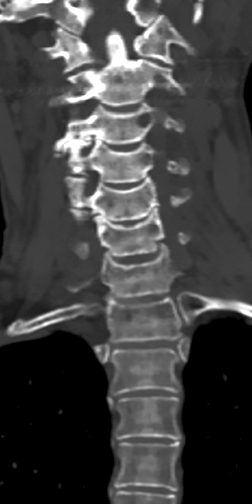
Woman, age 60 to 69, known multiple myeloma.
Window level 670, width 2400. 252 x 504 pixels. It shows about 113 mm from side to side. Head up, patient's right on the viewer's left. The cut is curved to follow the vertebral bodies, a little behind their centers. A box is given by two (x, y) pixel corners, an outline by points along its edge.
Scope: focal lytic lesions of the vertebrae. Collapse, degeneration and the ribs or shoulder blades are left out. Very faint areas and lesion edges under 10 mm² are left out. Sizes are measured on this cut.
Spine CT, coronal reformat, 40 keV virtual monoenergetic image; low-dose, no contrast.
Vertebrae in view: C1 to T5.
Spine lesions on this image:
7 x 6 mm focal osteolytic lesion, at (136, 113)-(150, 126). Focal osteolytic lesion, 4 x 3 mm, at (149, 225)-(157, 232). Focal osteolytic lesion, 6 x 3 mm, at (123, 310)-(130, 320). 10 x 7 mm focal osteolytic lesion, at (153, 303)-(174, 318). Focal osteolytic lesion, 7 x 5 mm, at (158, 466)-(169, 481).
Summary: five focal osteolytic lesions. The largest measures 10 x 7 mm.